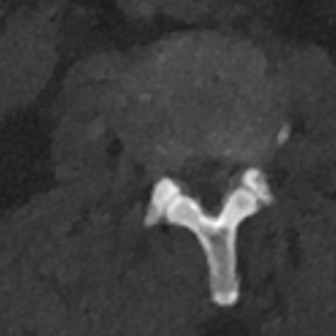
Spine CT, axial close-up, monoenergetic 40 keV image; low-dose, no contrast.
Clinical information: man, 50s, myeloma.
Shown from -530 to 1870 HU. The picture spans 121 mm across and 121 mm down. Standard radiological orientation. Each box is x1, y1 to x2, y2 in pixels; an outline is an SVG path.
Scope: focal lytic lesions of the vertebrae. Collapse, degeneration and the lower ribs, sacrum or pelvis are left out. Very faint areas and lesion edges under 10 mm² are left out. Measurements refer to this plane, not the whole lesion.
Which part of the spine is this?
The slice lies in the lumbar spine.
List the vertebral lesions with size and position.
No lytic lesion is recorded on this cut.